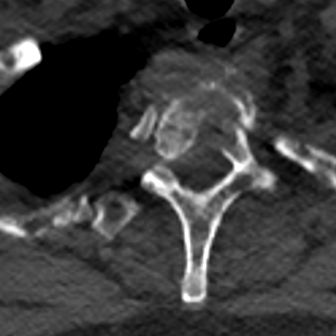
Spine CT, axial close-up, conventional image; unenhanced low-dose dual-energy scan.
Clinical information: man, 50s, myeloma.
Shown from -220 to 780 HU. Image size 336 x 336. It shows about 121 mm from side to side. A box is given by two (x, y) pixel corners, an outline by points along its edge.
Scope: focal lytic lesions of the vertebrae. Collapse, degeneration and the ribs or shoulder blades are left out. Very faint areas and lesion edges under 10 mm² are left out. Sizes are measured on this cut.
Thoracic spine.
Findings:
Focal osteolytic lesion, 43 by 22 mm, seen as 3 separate areas, of which the first was measured, outline (172, 50) (241, 59) (246, 99) (229, 92) (221, 79) (204, 79) (188, 92) (163, 93) (162, 99) (167, 105) (160, 114) (150, 103) (145, 108) (136, 108) (130, 101) (133, 81), outline (207, 91) (218, 91) (234, 104) (238, 111) (237, 122) (232, 122) (229, 117) (223, 117) (221, 122) (223, 128) (229, 129) (235, 135) (236, 152) (224, 146) (217, 152) (212, 149) (199, 149) (195, 144) (198, 127) (209, 113) (205, 109) (194, 111) (185, 108) (185, 102) (193, 101) and (117, 107)-(137, 130).
Focal osteolytic lesion, 6 by 4 mm, at (233, 178)-(248, 190).